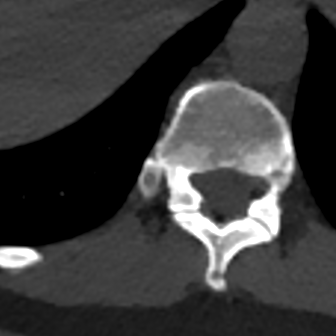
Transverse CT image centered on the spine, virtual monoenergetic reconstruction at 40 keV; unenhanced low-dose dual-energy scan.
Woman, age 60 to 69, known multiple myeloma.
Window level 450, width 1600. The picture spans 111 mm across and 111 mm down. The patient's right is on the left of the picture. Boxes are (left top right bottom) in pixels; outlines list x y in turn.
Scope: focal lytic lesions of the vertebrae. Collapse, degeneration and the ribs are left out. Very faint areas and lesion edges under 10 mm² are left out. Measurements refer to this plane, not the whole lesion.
Thoracic spine.
The vertebra's cross-section is at (156 81 294 234).
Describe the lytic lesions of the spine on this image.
No lytic lesion was outlined on this cut.